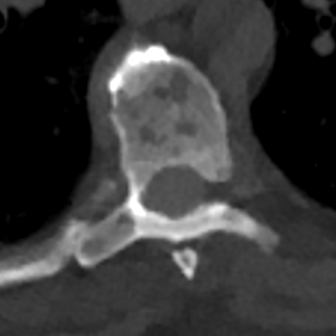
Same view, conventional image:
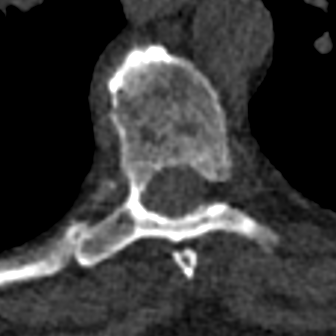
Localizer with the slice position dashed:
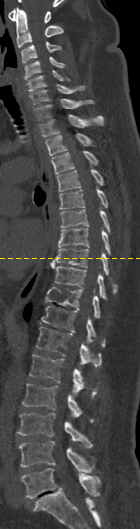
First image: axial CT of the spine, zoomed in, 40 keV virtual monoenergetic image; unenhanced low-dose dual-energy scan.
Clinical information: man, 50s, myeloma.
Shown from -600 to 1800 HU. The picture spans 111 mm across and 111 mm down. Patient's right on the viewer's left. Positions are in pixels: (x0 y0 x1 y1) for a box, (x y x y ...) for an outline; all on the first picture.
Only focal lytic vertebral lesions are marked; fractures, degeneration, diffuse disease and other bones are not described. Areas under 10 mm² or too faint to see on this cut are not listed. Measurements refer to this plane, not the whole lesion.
Levels in the slice: T7 and T8.
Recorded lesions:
6 mm focal lytic lesion, at (140 127 154 141).
12 mm focal lytic lesion, outline (176 73 180 73 186 79 186 97 182 101 174 101 170 90 166 97 159 98 153 90 157 87 168 89).
7 mm focal lytic lesion, at (176 123 195 134).